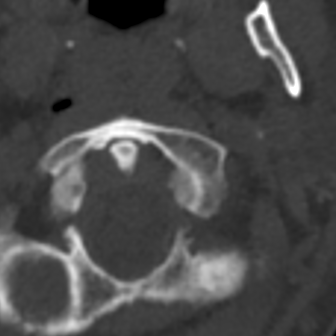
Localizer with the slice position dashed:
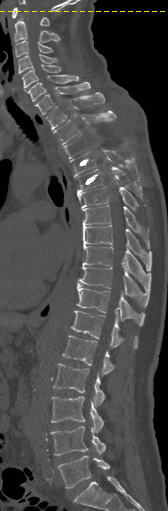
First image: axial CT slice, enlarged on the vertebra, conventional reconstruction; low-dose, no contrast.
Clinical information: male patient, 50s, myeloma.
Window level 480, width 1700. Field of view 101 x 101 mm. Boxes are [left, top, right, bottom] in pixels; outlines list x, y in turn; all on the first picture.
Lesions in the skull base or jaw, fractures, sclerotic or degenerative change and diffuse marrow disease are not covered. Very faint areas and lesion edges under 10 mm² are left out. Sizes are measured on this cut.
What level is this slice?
Levels in the slice: C1 and C2.
Vertebra: [39, 117, 226, 218].
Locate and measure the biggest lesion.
No lytic lesion was outlined on this cut.